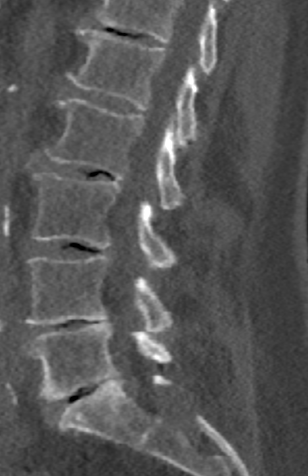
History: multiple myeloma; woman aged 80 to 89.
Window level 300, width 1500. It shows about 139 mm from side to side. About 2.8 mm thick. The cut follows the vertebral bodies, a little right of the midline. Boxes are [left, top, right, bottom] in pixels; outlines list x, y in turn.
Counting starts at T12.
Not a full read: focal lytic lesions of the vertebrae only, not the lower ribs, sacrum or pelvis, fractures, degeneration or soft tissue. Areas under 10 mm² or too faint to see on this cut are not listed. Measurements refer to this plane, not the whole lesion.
Sagittal reconstruction of a spine CT, standard (polyenergetic) image; unenhanced low-dose dual-energy scan.
The image shows T12 to L5.
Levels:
T12: [97, 0, 216, 74]; L1: [67, 29, 197, 146]; L2: [45, 99, 183, 209]; L3: [32, 173, 175, 269]; L4: [26, 255, 170, 332]; L5: [28, 323, 170, 399]
Lesions:
No focal lytic lesion is marked on this image.